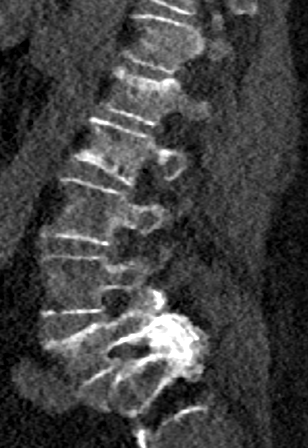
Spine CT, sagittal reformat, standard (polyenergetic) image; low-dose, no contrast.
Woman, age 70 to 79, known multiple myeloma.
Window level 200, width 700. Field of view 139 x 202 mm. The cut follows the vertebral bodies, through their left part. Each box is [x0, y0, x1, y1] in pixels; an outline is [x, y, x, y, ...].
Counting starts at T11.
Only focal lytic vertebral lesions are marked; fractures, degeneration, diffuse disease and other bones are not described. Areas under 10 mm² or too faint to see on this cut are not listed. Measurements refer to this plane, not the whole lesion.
The image shows T11 to L5.
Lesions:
Focal lytic lesion, 0.6 x 0.5 cm, at [48, 300, 61, 312].
In all, one focal lytic lesion on this image.